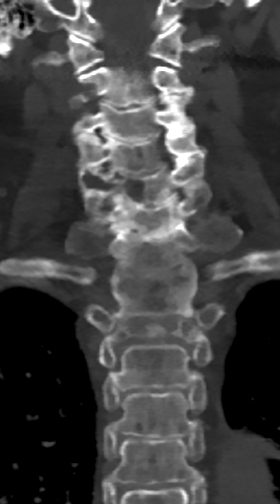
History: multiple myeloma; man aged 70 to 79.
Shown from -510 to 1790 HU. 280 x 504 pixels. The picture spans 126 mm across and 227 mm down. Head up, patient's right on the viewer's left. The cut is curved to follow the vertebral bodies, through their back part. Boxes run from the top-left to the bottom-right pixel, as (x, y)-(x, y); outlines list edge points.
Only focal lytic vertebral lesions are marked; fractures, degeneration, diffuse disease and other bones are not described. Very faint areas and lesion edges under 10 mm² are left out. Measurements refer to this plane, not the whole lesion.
Coronal reconstruction of a spine CT, 40 keV virtual monoenergetic image; low-dose, no contrast.
Levels shown: C1 to T6.
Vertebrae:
C1: (46, 23)-(218, 72)
C2: (70, 67)-(191, 107)
C3: (72, 93)-(194, 140)
C4: (75, 128)-(205, 176)
C5: (78, 155)-(203, 204)
C6: (82, 181)-(212, 235)
C7: (65, 217)-(242, 268)
T1: (111, 258)-(196, 316)
T2: (114, 308)-(197, 341)
T3: (117, 344)-(192, 389)
T4: (115, 393)-(190, 437)
T5: (113, 440)-(192, 484)
T6: (121, 488)-(186, 503)
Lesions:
- 14 x 8 mm focal osteolytic lesion, outline (126, 180) (137, 180) (142, 182) (142, 196) (140, 200) (130, 196) (124, 187) (113, 186) (122, 185).